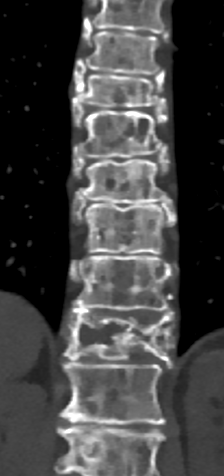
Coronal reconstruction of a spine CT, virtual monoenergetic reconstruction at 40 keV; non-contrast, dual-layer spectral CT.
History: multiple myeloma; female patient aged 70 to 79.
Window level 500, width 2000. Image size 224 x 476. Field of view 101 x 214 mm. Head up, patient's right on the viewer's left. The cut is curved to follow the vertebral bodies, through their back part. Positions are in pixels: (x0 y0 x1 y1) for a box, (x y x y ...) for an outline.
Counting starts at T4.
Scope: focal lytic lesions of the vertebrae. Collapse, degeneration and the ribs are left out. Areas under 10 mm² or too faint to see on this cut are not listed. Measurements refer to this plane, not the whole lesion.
The image shows T4 to L1.
Findings:
[{"label": "focal lytic lesion", "size": "partly visible", "location": "(130 0 141 11)"},
{"label": "focal lytic lesion", "size": "0.5 x 0.4 cm", "location": "(84 143 92 152)"},
{"label": "focal lytic lesion", "size": "1.2 x 0.9 cm", "location": "(126 119 148 142)"},
{"label": "focal lytic lesion", "size": "0.5 x 0.3 cm", "location": "(106 178 113 188)"},
{"label": "focal lytic lesion", "size": "0.5 x 0.2 cm", "location": "(121 185 126 194)"},
{"label": "focal lytic lesion", "size": "0.8 x 0.4 cm", "location": "(142 180 150 197)"},
{"label": "focal lytic lesion", "size": "0.7 x 0.4 cm", "location": "(119 236 132 244)"},
{"label": "focal lytic lesion", "size": "1.4 x 0.9 cm", "location": "seen as 2 separate areas, of which the first was measured, (114 260 134 288) and (112 292 126 303)"},
{"label": "focal lytic lesion", "size": "0.6 x 0.4 cm", "location": "(155 265 163 276)"},
{"label": "focal lytic lesion", "size": "1.0 x 0.6 cm", "location": "(79 325 93 346)"},
{"label": "focal lytic lesion", "size": "0.4 x 0.3 cm", "location": "(87 403 94 411)"},
{"label": "focal lytic lesion", "size": "0.4 x 0.3 cm", "location": "(75 457 83 465)"},
{"label": "focal lytic lesion", "size": "partly visible", "location": "(137 442 150 475)"}]